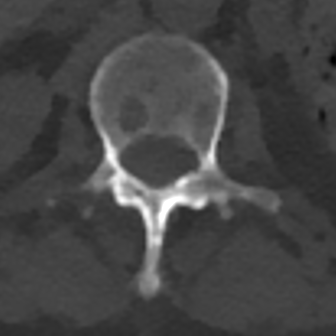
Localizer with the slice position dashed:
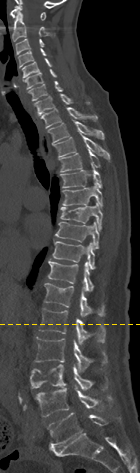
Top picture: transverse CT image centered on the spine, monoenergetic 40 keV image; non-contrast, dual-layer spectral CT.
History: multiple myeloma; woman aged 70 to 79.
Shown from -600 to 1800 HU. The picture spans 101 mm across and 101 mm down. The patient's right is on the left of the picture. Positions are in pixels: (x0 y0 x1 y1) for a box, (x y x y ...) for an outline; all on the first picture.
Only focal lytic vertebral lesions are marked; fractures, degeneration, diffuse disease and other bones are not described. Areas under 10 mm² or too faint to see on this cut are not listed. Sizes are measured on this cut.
Level: L1.
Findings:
11 by 8 mm lytic lesion, at (120 94 148 130).
In all, one lytic lesion on this image.